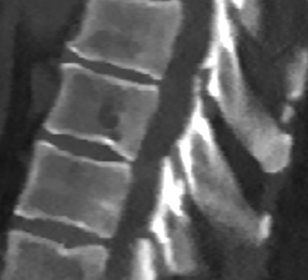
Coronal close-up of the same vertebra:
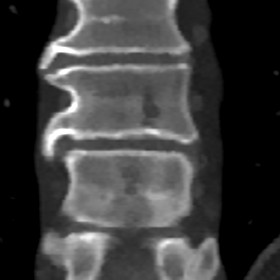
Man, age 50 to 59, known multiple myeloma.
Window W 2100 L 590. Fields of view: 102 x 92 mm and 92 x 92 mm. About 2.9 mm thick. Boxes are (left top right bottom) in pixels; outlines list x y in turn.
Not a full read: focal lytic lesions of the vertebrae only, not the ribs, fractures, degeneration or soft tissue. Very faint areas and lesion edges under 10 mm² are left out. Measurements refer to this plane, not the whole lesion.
Sagittal and coronal CT close-ups of one vertebra, virtual monoenergetic reconstruction at 40 keV; low-dose technique without contrast.
The pictures show the thoracic spine.
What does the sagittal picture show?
14 by 6 mm focal lytic lesion, at (97 98 119 140).
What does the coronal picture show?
13 by 6 mm focal lytic lesion, at (142 87 159 126).
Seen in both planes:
The lesion at (97 98 119 140) (sagittal) is the one at (142 87 159 126) (coronal): 7 mm front to back, 6 mm side to side, 14 mm tall.